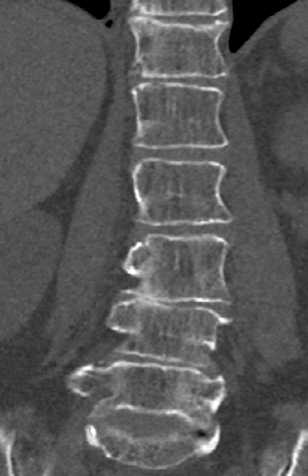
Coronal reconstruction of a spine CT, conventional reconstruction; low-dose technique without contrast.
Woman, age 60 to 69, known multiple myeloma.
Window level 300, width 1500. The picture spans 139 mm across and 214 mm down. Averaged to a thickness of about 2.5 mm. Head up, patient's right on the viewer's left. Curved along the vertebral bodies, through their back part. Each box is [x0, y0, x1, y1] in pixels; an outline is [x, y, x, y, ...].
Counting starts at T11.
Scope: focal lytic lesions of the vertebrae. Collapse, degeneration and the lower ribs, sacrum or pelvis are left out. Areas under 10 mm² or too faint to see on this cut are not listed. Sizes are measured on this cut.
The image shows T11 to L5.
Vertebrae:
T11: [132, 0, 226, 15]
T12: [128, 16, 228, 77]
L1: [132, 83, 228, 148]
L2: [132, 159, 232, 224]
L3: [122, 235, 230, 302]
L4: [106, 299, 228, 365]
L5: [69, 361, 224, 428]
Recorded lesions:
Focal osteolytic lesion, 5 x 4 mm, at [141, 36, 149, 47]. Focal osteolytic lesion, 8 x 4 mm, at [141, 102, 150, 119]. 5 x 3 mm focal osteolytic lesion, at [144, 183, 151, 192]. Focal osteolytic lesion, 15 x 9 mm, in 2 parts (size of the first), [169, 257, 193, 284] and [164, 253, 175, 270]. 9 x 6 mm focal osteolytic lesion, at [82, 378, 99, 390].
In all, five focal osteolytic lesions on this image. The largest measures 15 x 9 mm.